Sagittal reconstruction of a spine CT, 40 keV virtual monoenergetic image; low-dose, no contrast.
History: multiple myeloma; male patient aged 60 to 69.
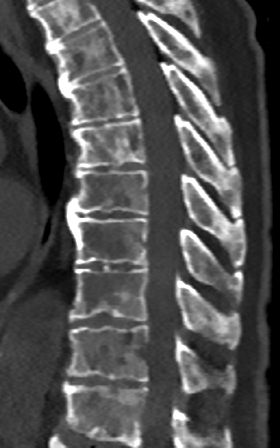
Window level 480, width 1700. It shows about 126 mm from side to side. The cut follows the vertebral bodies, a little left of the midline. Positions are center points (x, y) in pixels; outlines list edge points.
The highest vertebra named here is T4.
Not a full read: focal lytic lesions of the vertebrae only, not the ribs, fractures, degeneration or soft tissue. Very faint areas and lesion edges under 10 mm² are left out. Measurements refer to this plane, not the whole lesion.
Vertebrae in view: T4 to T12.
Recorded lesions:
[{"label": "lytic lesion", "size": "1.1 x 0.4 cm", "location": "center (54, 25)"},
{"label": "lytic lesion", "size": "partly shown", "location": "center (83, 10)"},
{"label": "lytic lesion", "size": "0.8 x 0.6 cm", "location": "center (78, 61)"},
{"label": "lytic lesion", "size": "0.6 x 0.3 cm", "location": "center (109, 52)"},
{"label": "lytic lesion", "size": "0.7 x 0.4 cm", "location": "center (120, 83)"},
{"label": "lytic lesion", "size": "1.2 x 0.5 cm", "location": "center (99, 150)"},
{"label": "lytic lesion", "size": "0.8 x 0.4 cm", "location": "center (132, 140)"},
{"label": "lytic lesion", "size": "1.7 x 1.2 cm", "location": "in 2 parts (size of the first), center (99, 191) and center (122, 200)"},
{"label": "lytic lesion", "size": "2.2 x 1.5 cm", "location": "center (105, 240)"},
{"label": "lytic lesion", "size": "2.5 x 1.8 cm", "location": "center (105, 292)"}]